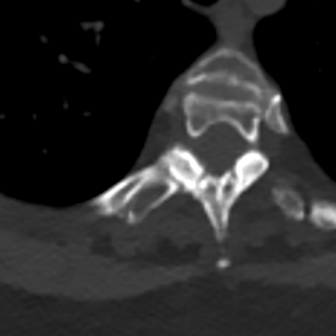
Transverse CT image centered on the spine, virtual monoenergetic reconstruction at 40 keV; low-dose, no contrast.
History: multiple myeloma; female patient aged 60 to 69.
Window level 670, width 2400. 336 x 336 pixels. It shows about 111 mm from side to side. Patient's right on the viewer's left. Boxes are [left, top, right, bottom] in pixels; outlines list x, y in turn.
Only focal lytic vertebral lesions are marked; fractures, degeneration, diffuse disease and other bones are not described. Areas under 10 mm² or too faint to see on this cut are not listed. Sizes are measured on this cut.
Region: thoracic spine.
Spine lesions on this image:
Focal osteolytic lesion, 17 x 7 mm, outline [220, 57, 235, 58, 253, 73, 253, 78, 247, 80, 237, 69, 234, 71, 228, 68, 218, 68, 214, 71, 203, 70, 211, 61]. Focal osteolytic lesion, 4 x 3 mm, at [193, 116, 203, 126].
Summary: two focal osteolytic lesions. Largest: 17 x 7 mm.